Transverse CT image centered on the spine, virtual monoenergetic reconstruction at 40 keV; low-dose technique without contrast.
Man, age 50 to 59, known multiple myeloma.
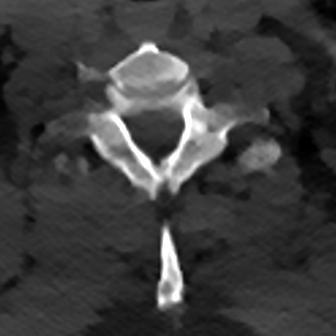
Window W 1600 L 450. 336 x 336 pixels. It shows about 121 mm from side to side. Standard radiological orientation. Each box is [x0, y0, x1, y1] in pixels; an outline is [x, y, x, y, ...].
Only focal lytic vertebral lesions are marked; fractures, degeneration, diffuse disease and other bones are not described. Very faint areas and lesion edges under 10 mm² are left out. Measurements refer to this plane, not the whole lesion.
The slice lies in the cervical and thoracic spine.
Findings:
No lytic lesion was outlined on this cut.